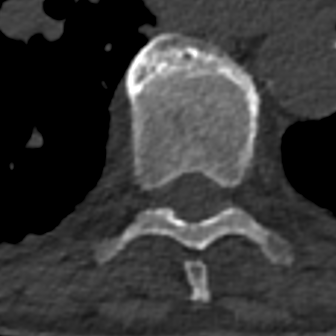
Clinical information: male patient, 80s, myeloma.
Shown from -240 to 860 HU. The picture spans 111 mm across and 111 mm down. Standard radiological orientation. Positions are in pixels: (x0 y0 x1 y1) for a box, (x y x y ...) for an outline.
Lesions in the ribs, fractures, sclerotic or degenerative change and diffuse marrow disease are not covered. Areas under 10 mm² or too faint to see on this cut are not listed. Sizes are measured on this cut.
Axial CT of the spine, zoomed in, conventional reconstruction; non-contrast, dual-layer spectral CT.
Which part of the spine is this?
Region: thoracic spine.
Vertebra: (96 34 290 260).
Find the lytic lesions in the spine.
No lytic lesion was outlined on this cut.